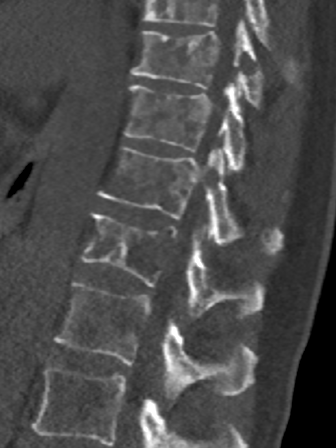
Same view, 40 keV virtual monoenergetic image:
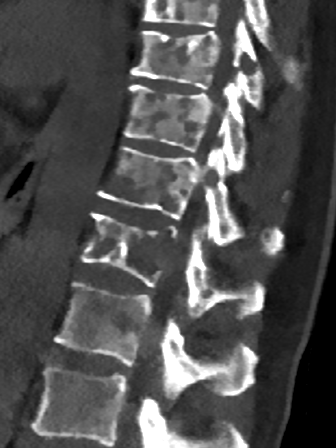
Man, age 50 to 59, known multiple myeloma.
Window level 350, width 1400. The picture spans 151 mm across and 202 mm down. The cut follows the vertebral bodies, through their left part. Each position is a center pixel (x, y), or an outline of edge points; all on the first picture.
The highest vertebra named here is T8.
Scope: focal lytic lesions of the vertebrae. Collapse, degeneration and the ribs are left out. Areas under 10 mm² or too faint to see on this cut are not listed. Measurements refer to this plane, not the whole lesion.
First image: sagittal CT reformat of the spine, conventional image; unenhanced low-dose dual-energy scan.
Levels shown: T8 to L2.
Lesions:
Osteolytic lesion, partly shown, in 2 parts, center (161, 5) and center (179, 16). Osteolytic lesion, 15 by 8 mm, in 2 parts (size of the first), outline (169, 39) (174, 39) (177, 45) (186, 47) (185, 53) (188, 55) (188, 58) (187, 62) (183, 65) (170, 54) (169, 50) (158, 46) and center (206, 42). 10 by 7 mm osteolytic lesion, at center (248, 63). 13 by 7 mm osteolytic lesion, in 3 parts (size of the first), center (158, 122), center (138, 122) and center (150, 97). 17 by 8 mm osteolytic lesion, in 2 parts (size of the first), outline (183, 97) (189, 99) (189, 110) (186, 119) (196, 124) (196, 131) (186, 131) (184, 129) (184, 124) (178, 119) (184, 111) (178, 102) and center (189, 141). Osteolytic lesion, 18 by 10 mm, at center (125, 190). Osteolytic lesion, 9 by 6 mm, in 3 parts (size of the first), center (168, 203), center (168, 172) and center (161, 183). 13 by 7 mm osteolytic lesion, at center (104, 247). Osteolytic lesion, 25 by 20 mm, outline (161, 231) (170, 231) (170, 237) (176, 241) (168, 245) (162, 256) (164, 261) (158, 264) (158, 269) (149, 276) (141, 273) (135, 267) (129, 266) (126, 259) (130, 235) (135, 233) (137, 242) (145, 235) (154, 238) (154, 235). 11 by 8 mm osteolytic lesion, at center (126, 324).
Summary: ten osteolytic lesions.